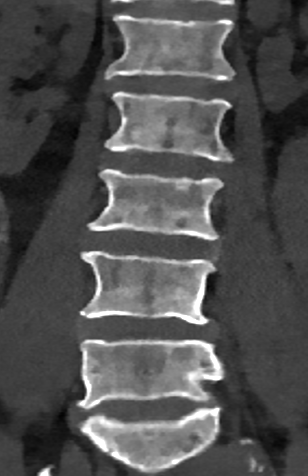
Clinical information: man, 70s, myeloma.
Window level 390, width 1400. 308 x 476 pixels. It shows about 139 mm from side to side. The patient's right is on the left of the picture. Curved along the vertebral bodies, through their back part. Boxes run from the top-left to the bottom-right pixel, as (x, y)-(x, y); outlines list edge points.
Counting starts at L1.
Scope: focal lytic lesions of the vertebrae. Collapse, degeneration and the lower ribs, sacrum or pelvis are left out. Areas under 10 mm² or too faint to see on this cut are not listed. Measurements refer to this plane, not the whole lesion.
Coronal reconstruction of a spine CT, virtual monoenergetic reconstruction at 40 keV; low-dose, no contrast.
The image shows L1 to L5.
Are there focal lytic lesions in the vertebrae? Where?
No lytic lesion is recorded on this cut.